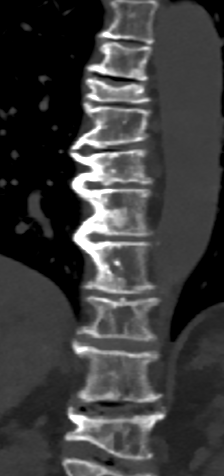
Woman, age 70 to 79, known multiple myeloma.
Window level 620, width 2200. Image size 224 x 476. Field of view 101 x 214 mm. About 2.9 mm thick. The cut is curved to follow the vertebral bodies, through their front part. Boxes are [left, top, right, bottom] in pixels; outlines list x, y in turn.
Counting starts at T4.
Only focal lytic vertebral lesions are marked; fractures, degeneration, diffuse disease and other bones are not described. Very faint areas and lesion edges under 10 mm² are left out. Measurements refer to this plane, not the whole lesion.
Spine CT, coronal reformat, monoenergetic 40 keV image; low-dose, no contrast.
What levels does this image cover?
Levels shown: T4 to L2.
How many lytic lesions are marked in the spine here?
Eight osteolytic lesions.
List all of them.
Osteolytic lesion, 17 x 13 mm, seen as 2 separate areas, of which the first was measured, [119, 4, 150, 33] and [137, 24, 146, 35].
Osteolytic lesion, 5 x 4 mm, at [118, 55, 126, 66].
Osteolytic lesion, 16 x 9 mm, outline [134, 112, 141, 114, 141, 118, 129, 133, 122, 132, 119, 124, 108, 124, 108, 121, 111, 119, 119, 120, 121, 124, 125, 124, 129, 118, 129, 114].
Osteolytic lesion, 8 x 7 mm, at [114, 158, 131, 172].
Osteolytic lesion, 9 x 7 mm, at [106, 193, 122, 208].
Osteolytic lesion, 19 x 13 mm, at [107, 247, 139, 284].
Osteolytic lesion, 13 x 8 mm, seen as 2 separate areas, of which the first was measured, [114, 306, 132, 333] and [99, 320, 109, 332].
Osteolytic lesion, 14 x 12 mm, at [114, 425, 141, 453].